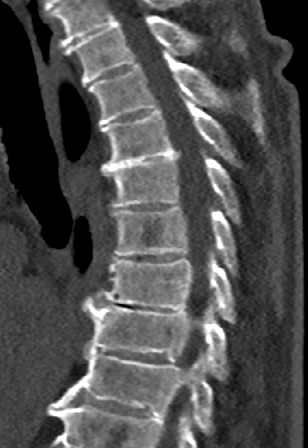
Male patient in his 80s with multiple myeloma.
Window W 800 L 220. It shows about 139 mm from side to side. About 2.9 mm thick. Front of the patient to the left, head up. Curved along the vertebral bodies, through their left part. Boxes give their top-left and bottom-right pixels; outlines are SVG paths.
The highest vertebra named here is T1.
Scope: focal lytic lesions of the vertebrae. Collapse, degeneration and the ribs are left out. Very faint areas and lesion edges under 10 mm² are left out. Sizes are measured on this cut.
Spine CT, sagittal reformat, standard (polyenergetic) image; low-dose technique without contrast.
The image shows T1 to T10.
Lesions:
[{"label": "osteolytic lesion", "size": "4 x 3 mm", "location": "x1=100 y1=57 x2=109 y2=64"},
{"label": "osteolytic lesion", "size": "14 x 8 mm", "location": "outline M158 218L160 227L157 229L158 233L155 236L156 244L145 246L142 237L145 231L143 226L148 220L152 223Z"},
{"label": "osteolytic lesion", "size": "partly shown", "location": "outline M117 424H126L128 426L126 429V440L120 443V447H106V442L110 438L108 431Z"}]